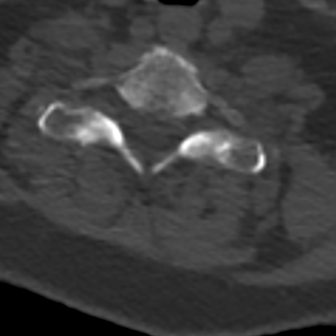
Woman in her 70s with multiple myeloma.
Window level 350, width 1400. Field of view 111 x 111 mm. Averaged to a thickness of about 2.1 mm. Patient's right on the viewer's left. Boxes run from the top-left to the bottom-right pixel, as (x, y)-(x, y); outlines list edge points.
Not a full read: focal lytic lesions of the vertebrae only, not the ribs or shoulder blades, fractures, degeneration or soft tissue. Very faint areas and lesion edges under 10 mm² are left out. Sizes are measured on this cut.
Spine CT, axial close-up, conventional reconstruction; unenhanced low-dose dual-energy scan.
Region: cervical and thoracic spine.
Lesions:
No lytic lesion is recorded on this cut.